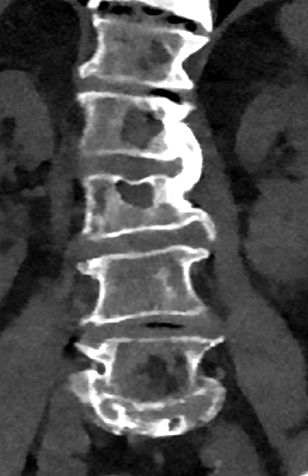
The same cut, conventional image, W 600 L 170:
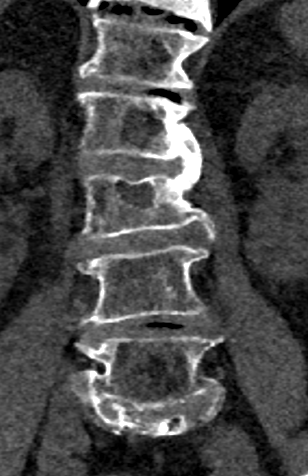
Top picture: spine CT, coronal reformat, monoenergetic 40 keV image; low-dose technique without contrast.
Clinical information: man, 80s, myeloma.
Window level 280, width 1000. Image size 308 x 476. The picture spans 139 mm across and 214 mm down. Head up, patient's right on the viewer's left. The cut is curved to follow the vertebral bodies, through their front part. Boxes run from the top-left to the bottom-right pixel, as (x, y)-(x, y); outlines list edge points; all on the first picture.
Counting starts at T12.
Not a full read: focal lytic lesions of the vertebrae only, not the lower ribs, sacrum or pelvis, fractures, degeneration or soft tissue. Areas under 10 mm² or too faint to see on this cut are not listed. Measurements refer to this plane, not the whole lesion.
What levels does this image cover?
The image shows T12 to L5.
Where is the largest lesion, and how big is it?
Focal osteolytic lesion, 22 x 17 mm, at (120, 110)-(163, 148).
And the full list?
- Focal osteolytic lesion, 14 x 11 mm, outline (153, 40) (161, 44) (170, 55) (170, 58) (161, 64) (154, 64) (148, 61) (146, 63) (147, 68) (144, 68) (141, 66) (141, 60) (144, 59) (147, 61) (154, 53) (152, 49).
- Focal osteolytic lesion, 22 x 17 mm, at (120, 110)-(163, 148).
- Focal osteolytic lesion, 12 x 6 mm, at (93, 187)-(105, 212).
- Focal osteolytic lesion, 19 x 11 mm, at (115, 181)-(153, 207).
- Focal osteolytic lesion, 21 x 13 mm, seen as 3 separate areas, of which the first was measured, outline (150, 355) (159, 355) (160, 358) (165, 361) (168, 371) (173, 374) (177, 380) (181, 380) (181, 384) (175, 391) (170, 394) (165, 394) (166, 387) (163, 384) (153, 384) (152, 379) (147, 373) (139, 374) (139, 367) (147, 361) (147, 358), (174, 354)-(185, 368) and (195, 371)-(203, 383).